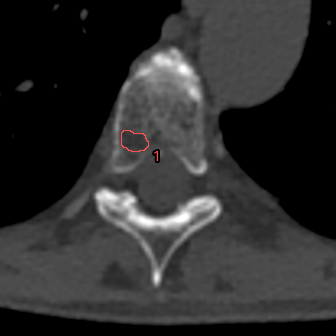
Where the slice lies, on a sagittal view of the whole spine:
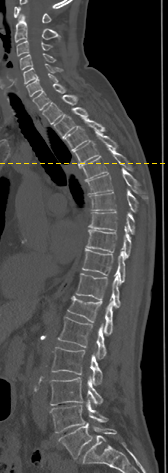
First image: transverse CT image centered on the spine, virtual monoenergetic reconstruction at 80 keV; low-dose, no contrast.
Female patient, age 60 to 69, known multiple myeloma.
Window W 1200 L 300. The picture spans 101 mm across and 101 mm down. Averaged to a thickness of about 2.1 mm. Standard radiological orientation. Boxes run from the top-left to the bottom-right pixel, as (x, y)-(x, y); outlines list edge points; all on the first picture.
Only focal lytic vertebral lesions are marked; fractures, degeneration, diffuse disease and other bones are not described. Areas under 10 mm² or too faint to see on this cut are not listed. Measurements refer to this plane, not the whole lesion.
The slice passes through T5.
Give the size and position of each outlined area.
1. Osteolytic lesion, 8 x 6 mm, outline (124, 131) (142, 134) (147, 145) (138, 150) (124, 146).